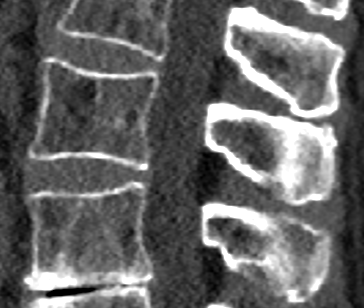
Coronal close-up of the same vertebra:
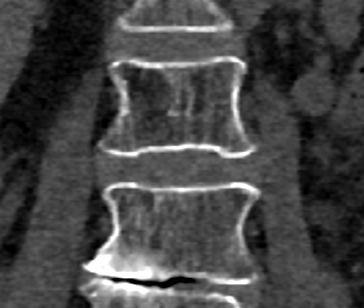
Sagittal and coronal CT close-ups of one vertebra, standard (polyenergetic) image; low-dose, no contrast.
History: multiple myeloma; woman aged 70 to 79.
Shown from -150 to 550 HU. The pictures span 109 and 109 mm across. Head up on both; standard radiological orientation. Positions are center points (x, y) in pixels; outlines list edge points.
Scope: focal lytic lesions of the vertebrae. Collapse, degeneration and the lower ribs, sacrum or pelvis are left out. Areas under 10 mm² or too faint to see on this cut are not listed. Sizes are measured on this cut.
The pictures show the thoracic and lumbar spine.
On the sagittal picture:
- 16 x 12 mm lytic lesion, at center (74, 105).
- 12 x 7 mm lytic lesion, at center (257, 148).
- 16 x 5 mm lytic lesion, at center (127, 236).
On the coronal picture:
22 x 13 mm lytic lesion, in 2 parts (size of the first), center (147, 99) and center (199, 93).
8 x 5 mm lytic lesion, in 2 parts (size of the first), center (122, 202) and center (148, 201).
6 x 3 mm lytic lesion, at center (156, 240).